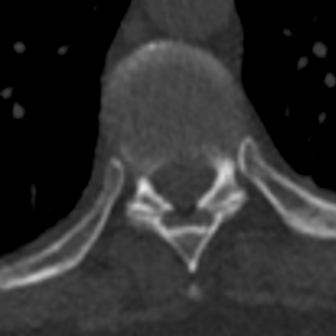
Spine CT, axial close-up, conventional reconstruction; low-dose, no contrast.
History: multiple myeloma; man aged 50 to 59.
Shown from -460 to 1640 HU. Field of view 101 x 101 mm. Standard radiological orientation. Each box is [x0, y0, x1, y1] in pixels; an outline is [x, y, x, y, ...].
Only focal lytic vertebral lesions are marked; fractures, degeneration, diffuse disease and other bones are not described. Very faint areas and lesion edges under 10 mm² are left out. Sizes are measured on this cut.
Thoracic spine.
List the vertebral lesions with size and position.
No lytic lesion was outlined on this cut.